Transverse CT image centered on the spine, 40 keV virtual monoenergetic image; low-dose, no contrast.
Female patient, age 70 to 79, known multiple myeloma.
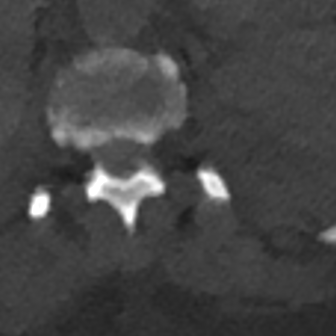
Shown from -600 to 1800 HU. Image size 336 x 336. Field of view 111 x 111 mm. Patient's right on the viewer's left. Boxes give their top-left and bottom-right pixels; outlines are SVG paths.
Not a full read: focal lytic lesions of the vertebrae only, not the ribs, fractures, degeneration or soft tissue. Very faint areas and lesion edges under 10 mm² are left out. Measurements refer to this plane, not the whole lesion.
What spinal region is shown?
Region: thoracic spine.
The slice cuts parts of T11 and T12.
T11 lies at x1=53 y1=117 x2=179 y2=225.
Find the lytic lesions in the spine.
No focal lytic lesion is marked on this image.